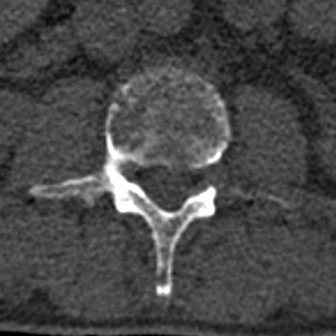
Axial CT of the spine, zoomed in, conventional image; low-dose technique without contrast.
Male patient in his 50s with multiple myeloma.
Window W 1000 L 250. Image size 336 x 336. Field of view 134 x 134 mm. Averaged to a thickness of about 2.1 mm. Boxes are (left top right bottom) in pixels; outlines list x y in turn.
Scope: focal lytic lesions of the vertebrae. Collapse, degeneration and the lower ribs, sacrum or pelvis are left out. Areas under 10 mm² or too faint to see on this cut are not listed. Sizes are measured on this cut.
The slice lies in the lumbar spine.
Vertebra: (30 68 230 295).
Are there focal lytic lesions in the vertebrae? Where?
Focal lytic lesion, 34 mm, outline (162 75 169 79 170 86 174 89 174 104 166 113 166 101 158 98 153 104 153 109 148 108 144 112 144 139 134 149 128 145 116 144 108 126 113 112 120 109 117 97 129 108 133 108 141 96 141 87 145 95 148 82 153 85).
Focal lytic lesion, 5 mm, at (154 273 165 283).
Focal lytic lesion, 12 mm, outline (173 140 176 145 183 144 187 154 193 154 193 159 188 165 183 165 172 155 167 154 168 145 170 145 171 149 173 147).
Focal lytic lesion, 12 mm, outline (201 109 208 111 213 118 216 124 216 132 214 134 203 132 201 137 194 132 192 127 203 123).